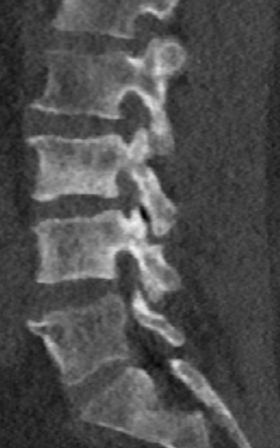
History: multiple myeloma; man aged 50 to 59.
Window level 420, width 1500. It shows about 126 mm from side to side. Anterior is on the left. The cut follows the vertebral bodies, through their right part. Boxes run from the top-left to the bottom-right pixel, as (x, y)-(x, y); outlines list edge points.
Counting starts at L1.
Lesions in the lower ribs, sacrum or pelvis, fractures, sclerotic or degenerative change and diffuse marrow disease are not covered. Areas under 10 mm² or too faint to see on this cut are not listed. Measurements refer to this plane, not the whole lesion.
Spine CT, sagittal reformat, conventional image; non-contrast, dual-layer spectral CT.
Vertebrae in view: L1 to L5.
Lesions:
Osteolytic lesion, 14 x 7 mm, outline (63, 76) (69, 79) (68, 82) (70, 84) (74, 85) (71, 89) (76, 101) (75, 105) (66, 105) (61, 101) (61, 86) (59, 80). 10 x 5 mm osteolytic lesion, at (52, 327)-(64, 345).
In all, two osteolytic lesions on this image. The largest measures 14 x 7 mm.